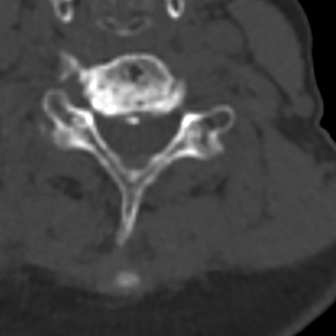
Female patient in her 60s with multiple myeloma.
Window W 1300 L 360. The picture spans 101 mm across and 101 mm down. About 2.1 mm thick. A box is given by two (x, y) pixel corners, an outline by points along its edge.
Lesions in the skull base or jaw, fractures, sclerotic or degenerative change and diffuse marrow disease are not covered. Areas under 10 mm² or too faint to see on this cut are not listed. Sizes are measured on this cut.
Transverse CT image centered on the spine, conventional reconstruction; non-contrast, dual-layer spectral CT.
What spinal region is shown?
The slice lies in the cervical spine.
Levels in the slice: C5 and C6.
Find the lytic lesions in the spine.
- Focal lytic lesion, 0.5 x 0.4 cm, at (129, 66)-(141, 81).